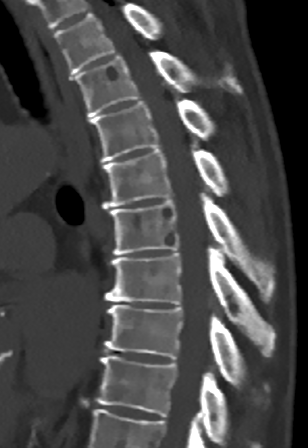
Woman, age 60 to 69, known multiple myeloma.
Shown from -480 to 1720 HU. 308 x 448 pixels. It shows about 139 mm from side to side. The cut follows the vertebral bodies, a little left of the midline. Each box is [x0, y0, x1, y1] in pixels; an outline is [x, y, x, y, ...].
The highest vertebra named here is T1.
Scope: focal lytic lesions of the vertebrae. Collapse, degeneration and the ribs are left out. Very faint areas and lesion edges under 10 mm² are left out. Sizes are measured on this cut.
Sagittal reconstruction of a spine CT, 40 keV virtual monoenergetic image; low-dose, no contrast.
Levels shown: T1 to T10.
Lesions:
Focal lytic lesion, partly visible, at [42, 0, 58, 11]. 7 mm focal lytic lesion, at [106, 66, 118, 79]. Focal lytic lesion, 7 mm, at [133, 213, 140, 228]. 6 mm focal lytic lesion, at [163, 207, 172, 218]. Focal lytic lesion, 6 mm, at [165, 232, 174, 245]. Partly visible focal lytic lesion, at [115, 439, 125, 447].
Summary: six focal lytic lesions.